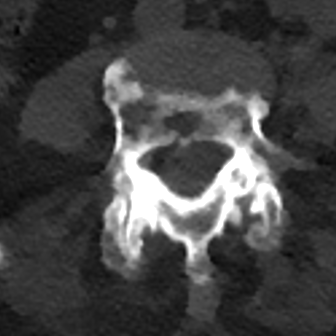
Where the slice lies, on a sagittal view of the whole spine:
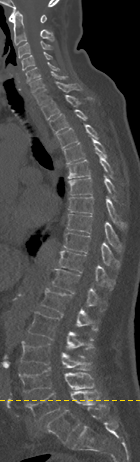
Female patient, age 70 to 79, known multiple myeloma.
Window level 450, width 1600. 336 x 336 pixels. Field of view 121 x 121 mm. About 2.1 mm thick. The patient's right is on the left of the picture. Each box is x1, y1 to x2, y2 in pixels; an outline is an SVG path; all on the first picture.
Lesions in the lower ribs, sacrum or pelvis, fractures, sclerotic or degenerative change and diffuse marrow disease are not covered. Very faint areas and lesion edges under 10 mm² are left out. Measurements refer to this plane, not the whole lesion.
Top picture: spine CT, axial close-up, virtual monoenergetic reconstruction at 40 keV; non-contrast, dual-layer spectral CT.
The slice cuts parts of L4 and L5.
L4 lies at x1=103 y1=63 x2=299 y2=282.
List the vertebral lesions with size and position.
- Osteolytic lesion, 1.3 x 0.9 cm, at x1=120 y1=102 x2=152 y2=134.
- Osteolytic lesion, 1.3 x 0.8 cm, at x1=164 y1=111 x2=198 y2=134.